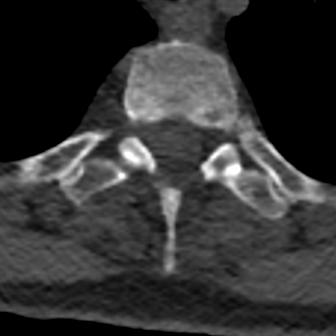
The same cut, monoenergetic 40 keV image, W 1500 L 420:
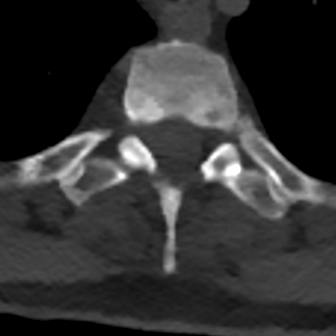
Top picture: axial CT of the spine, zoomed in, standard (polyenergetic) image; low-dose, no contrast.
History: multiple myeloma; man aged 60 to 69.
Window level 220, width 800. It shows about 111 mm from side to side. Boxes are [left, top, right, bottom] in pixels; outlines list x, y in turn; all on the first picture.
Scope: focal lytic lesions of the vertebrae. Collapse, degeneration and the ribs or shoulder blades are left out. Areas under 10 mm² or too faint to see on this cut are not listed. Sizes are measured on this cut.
Thoracic spine.
Levels in the slice: T2 and T3.
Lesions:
No focal lytic lesion is marked on this image.